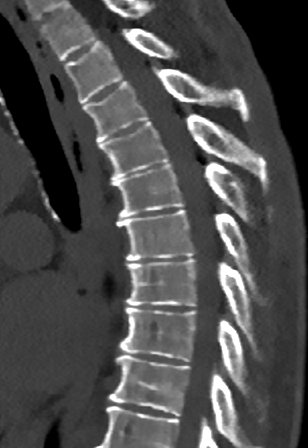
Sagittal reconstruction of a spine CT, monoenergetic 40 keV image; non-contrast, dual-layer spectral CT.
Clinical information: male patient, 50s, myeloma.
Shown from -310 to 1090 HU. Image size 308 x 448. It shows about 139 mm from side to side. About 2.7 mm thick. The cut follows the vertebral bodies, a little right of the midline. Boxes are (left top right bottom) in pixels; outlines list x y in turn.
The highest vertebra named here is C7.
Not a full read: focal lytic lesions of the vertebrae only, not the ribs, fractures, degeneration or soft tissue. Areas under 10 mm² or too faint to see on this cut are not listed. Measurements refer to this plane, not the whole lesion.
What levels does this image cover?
Levels shown: C7 to T10.
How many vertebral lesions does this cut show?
Two lytic lesions.
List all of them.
Lytic lesion, 9 x 3 mm, at (149 321 156 341).
Lytic lesion, 10 x 4 mm, at (125 421 133 440).